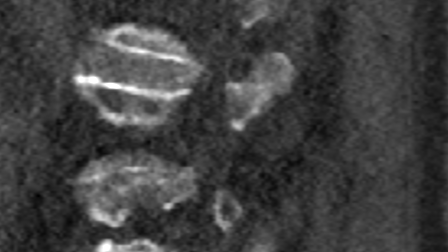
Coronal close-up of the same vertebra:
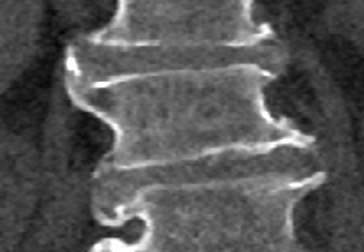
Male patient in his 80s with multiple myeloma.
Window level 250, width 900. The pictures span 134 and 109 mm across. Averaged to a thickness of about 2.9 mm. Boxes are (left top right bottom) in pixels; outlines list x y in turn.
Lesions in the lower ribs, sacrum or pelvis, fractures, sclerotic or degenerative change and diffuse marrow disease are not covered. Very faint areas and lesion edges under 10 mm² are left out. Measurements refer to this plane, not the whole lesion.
Sagittal and coronal CT close-ups of one vertebra, standard (polyenergetic) image; low-dose technique without contrast.
Region: lumbar spine.
The pictures are centered on L2. Also in view: L1 and L3.
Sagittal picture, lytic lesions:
| Finding | Size | Location |
|---|---|---|
| focal osteolytic lesion | 1.0 x 0.6 cm, about 20 HU inside | outline (97 89 120 93 125 103 120 111 114 111 103 104 95 93) |
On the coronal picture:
| Finding | Size | Location |
|---|---|---|
| focal osteolytic lesion | 0.7 x 0.6 cm | outline (98 90 109 91 112 100 109 108 91 102 91 95) |
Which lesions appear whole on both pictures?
Sagittal (95 89 125 112) matches coronal (91 90 112 109); AP 9 mm, transverse 6 mm, craniocaudal 7 mm.